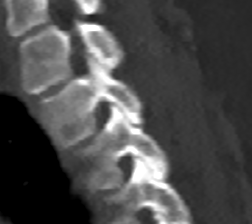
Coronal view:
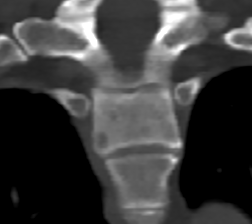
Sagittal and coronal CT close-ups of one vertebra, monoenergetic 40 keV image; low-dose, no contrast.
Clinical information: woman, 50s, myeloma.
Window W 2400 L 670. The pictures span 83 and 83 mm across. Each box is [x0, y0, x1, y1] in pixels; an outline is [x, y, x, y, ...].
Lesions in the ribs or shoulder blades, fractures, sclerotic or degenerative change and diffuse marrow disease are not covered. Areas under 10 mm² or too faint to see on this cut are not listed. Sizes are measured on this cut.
The pictures show the cervical and thoracic spine.
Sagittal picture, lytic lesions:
- Partly shown osteolytic lesion, at [12, 0, 27, 22].
- 5 mm osteolytic lesion, at [62, 126, 73, 139].
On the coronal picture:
- 4 mm osteolytic lesion, at [97, 135, 106, 147].
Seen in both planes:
The lesion at [62, 126, 73, 139] (sagittal) is the one at [97, 135, 106, 147] (coronal): 4 mm front to back, 3 mm side to side, 4 mm tall.